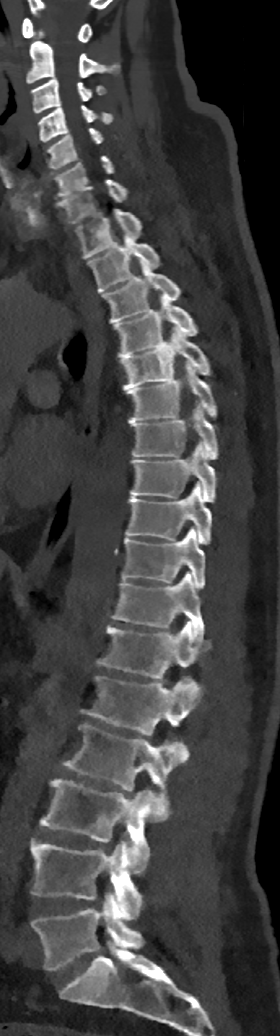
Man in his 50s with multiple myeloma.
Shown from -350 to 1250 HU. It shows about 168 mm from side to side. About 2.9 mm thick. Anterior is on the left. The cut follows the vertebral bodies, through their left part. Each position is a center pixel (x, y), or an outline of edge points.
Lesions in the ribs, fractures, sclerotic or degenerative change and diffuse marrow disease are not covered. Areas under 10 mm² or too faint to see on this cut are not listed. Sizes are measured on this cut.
Sagittal CT reformat of the spine, 40 keV virtual monoenergetic image; non-contrast, dual-layer spectral CT.
The image shows C1 to L5.
Spine lesions on this image:
Focal lytic lesion, 8 x 4 mm, at center (192, 353).
Focal lytic lesion, 12 x 6 mm, at center (139, 759).